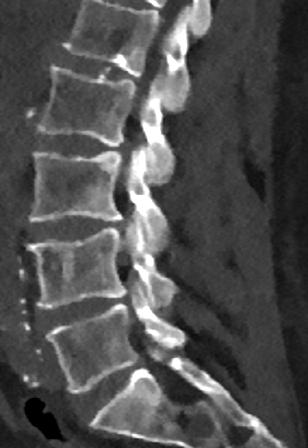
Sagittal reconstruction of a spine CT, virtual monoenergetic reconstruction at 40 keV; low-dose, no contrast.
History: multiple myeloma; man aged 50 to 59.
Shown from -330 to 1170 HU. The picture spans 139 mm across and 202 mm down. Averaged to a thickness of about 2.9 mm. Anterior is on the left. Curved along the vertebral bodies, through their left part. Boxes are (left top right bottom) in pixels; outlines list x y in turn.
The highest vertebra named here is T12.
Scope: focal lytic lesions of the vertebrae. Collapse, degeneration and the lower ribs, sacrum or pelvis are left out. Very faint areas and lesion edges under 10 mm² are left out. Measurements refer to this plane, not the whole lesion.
Levels shown: T12 to L5.
Findings:
[{"label": "focal lytic lesion", "size": "12 mm", "location": "(108 29 131 51)"},
{"label": "focal lytic lesion", "size": "18 mm", "location": "(43 249 62 286)"}]